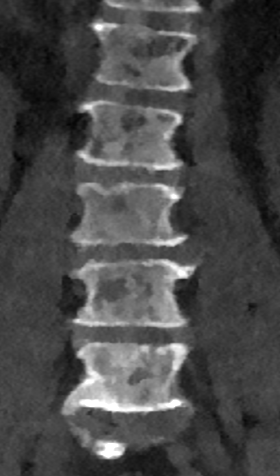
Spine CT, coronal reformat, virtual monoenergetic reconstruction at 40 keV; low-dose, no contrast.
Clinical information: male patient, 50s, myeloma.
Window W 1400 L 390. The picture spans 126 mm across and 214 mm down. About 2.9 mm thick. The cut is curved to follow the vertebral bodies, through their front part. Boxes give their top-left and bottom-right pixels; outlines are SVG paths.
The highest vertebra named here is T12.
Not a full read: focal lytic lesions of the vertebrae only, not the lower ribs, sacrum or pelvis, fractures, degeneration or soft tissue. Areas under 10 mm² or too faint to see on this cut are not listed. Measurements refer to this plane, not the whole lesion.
Levels shown: T12 to L5.
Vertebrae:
T12: x1=105 y1=0 x2=198 y2=11; L1: x1=92 y1=23 x2=195 y2=90; L2: x1=79 y1=101 x2=182 y2=168; L3: x1=72 y1=183 x2=187 y2=244; L4: x1=75 y1=260 x2=193 y2=327; L5: x1=64 y1=343 x2=187 y2=413
Recorded lesions:
[{"label": "lytic lesion", "size": "7 mm", "location": "x1=127 y1=69 x2=140 y2=76"},
{"label": "lytic lesion", "size": "26 mm", "location": "x1=129 y1=36 x2=186 y2=60"},
{"label": "lytic lesion", "size": "10 mm", "location": "x1=90 y1=137 x2=106 y2=157"},
{"label": "lytic lesion", "size": "12 mm", "location": "x1=121 y1=110 x2=147 y2=131"},
{"label": "lytic lesion", "size": "8 mm", "location": "x1=112 y1=195 x2=125 y2=211"},
{"label": "lytic lesion", "size": "19 mm", "location": "x1=92 y1=278 x2=128 y2=310"},
{"label": "lytic lesion", "size": "6 mm", "location": "x1=144 y1=283 x2=152 y2=295"},
{"label": "lytic lesion", "size": "10 mm", "location": "x1=127 y1=368 x2=148 y2=383"}]